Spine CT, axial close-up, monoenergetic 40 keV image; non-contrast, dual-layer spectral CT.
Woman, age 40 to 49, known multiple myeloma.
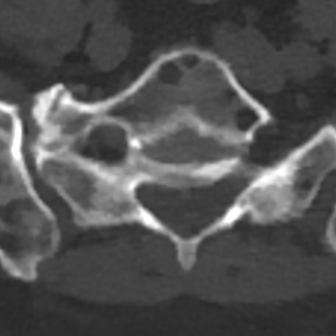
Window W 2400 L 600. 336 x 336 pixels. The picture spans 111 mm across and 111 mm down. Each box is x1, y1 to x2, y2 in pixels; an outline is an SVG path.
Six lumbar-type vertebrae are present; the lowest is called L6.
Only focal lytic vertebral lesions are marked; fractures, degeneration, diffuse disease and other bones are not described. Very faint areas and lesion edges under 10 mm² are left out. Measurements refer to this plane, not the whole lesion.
Region: lumbar spine.
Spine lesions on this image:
8 x 7 mm osteolytic lesion, in 2 parts (size of the first), outline M171 60L180 70V76L175 83H163L158 79V73L161 67Z and x1=184 y1=54 x2=198 y2=68.
8 x 6 mm osteolytic lesion, outline M244 107L252 110L256 118L242 130L238 127L235 114Z.